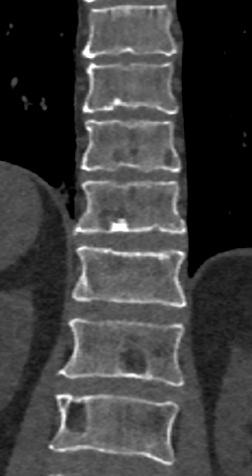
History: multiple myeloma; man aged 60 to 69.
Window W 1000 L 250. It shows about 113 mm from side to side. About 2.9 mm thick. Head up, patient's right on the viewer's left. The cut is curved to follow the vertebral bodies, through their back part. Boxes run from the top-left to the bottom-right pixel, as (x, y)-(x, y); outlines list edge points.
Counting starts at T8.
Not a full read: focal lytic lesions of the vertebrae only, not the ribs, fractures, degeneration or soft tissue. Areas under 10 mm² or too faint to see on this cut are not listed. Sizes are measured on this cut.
Coronal CT reformat of the spine, standard (polyenergetic) image; low-dose technique without contrast.
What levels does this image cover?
Levels shown: T8 to L2.
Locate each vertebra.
T8: (83, 6)-(175, 56)
T9: (83, 63)-(177, 114)
T10: (81, 120)-(179, 172)
T11: (74, 180)-(186, 233)
T12: (72, 246)-(186, 307)
L1: (59, 319)-(184, 385)
L2: (50, 394)-(177, 464)
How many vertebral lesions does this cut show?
Three lytic lesions.
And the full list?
- 5 by 3 mm lytic lesion, at (113, 150)-(120, 160).
- 14 by 11 mm lytic lesion, at (120, 343)-(146, 372).
- 14 by 8 mm lytic lesion, at (66, 403)-(84, 431).